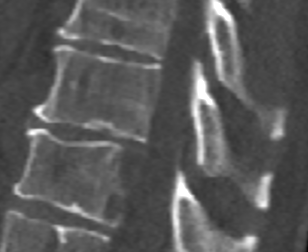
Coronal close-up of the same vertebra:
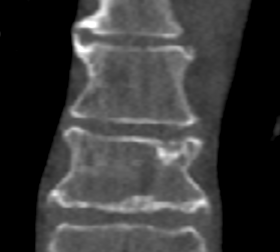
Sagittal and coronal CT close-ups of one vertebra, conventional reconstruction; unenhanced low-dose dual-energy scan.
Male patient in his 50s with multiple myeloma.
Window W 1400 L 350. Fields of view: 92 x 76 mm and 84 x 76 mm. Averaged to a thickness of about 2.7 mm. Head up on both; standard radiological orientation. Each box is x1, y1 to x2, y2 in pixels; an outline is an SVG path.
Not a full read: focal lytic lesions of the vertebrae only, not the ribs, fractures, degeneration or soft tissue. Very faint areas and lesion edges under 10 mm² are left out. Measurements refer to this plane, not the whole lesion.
The pictures show the thoracic spine.
The pictures are centered on T10. Also in view: T9, T11 and T12.
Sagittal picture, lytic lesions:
Lytic lesion, 9 x 4 mm, at x1=77 y1=67 x2=92 y2=96. 10 x 8 mm lytic lesion, outline M56 150L67 151L75 161L66 168L57 181L53 182L51 166L45 159L50 152Z. 7 x 4 mm lytic lesion, at x1=104 y1=195 x2=119 y2=218. Partly visible lytic lesion, at x1=45 y1=236 x2=56 y2=251.
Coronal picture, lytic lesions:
10 x 7 mm lytic lesion, outline M112 62L125 66L128 71V81L124 84L126 91L113 88L105 80V71Z. 4 x 3 mm lytic lesion, at x1=162 y1=99 x2=174 y2=111. 10 x 5 mm lytic lesion, outline M148 160L153 162L155 170L150 186L144 194L140 189L139 168Z. Partly visible lytic lesion, outline M179 234H191L195 239V247L189 251H172L163 242L164 238H175Z.
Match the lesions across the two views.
Sagittal x1=77 y1=67 x2=92 y2=96 matches coronal x1=105 y1=62 x2=128 y2=91; AP 5 mm, transverse 7 mm, craniocaudal 9 mm.